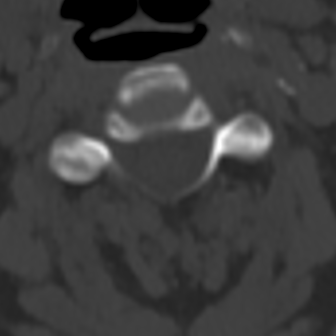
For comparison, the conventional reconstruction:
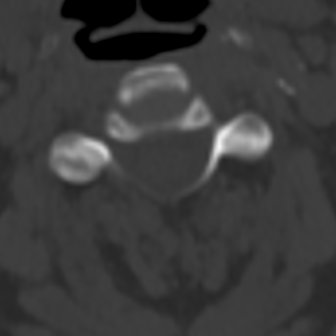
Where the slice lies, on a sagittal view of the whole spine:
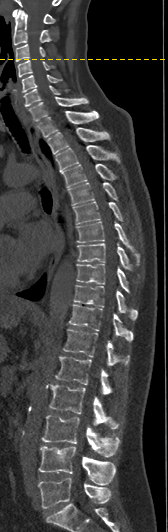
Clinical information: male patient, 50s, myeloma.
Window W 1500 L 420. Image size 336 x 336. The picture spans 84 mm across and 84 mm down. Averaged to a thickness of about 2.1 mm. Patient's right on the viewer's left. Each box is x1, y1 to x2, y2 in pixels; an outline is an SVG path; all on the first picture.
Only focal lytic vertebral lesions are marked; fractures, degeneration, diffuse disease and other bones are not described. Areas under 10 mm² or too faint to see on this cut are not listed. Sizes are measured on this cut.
First image: spine CT, axial close-up, monoenergetic 80 keV image; low-dose, no contrast.
Levels in the slice: C3 and C4.
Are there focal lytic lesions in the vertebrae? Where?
No focal lytic lesion is marked on this image.